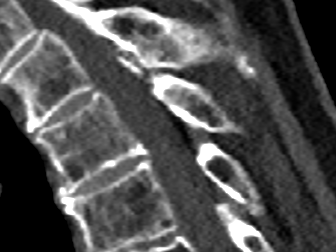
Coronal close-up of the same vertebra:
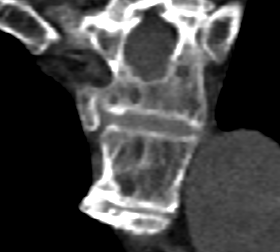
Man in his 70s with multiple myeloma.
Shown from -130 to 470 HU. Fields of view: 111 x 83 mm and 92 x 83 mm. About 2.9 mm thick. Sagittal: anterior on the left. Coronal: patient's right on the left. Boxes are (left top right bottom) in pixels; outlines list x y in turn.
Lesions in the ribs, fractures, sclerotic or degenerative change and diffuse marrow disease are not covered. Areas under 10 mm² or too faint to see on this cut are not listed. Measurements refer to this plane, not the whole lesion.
Two enlarged CT reformats of a vertebra, sagittal then coronal, standard (polyenergetic) image; low-dose, no contrast.
Region: thoracic spine.
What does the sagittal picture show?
| Label | Size on this cut | Position |
|---|---|---|
| focal osteolytic lesion | 17 by 9 mm, attenuation near 10 HU | outline (61 57 68 59 65 67 74 74 78 81 67 93 52 103 43 104 40 97 51 94 43 84 51 78 60 76) |
| focal osteolytic lesion | 14 by 6 mm, attenuation near -30 HU | (116 16 156 34) |
| focal osteolytic lesion | 6 by 5 mm | (66 164 83 180) |
| focal osteolytic lesion | 15 by 11 mm, attenuation near -10 HU | outline (136 182 141 182 148 189 148 196 154 203 154 210 148 216 148 220 138 228 131 226 128 222 134 216 131 206 120 196 114 197 114 192 127 194) |
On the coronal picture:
| Finding | Size | Location |
|---|---|---|
| focal osteolytic lesion | 5 by 4 mm | (127 88 140 101) |
| focal osteolytic lesion | 5 by 4 mm | (177 66 188 78) |
| focal osteolytic lesion | 8 by 5 mm | (185 88 199 110) |
| focal osteolytic lesion | 6 by 4 mm | seen as 2 separate areas, of which the first was measured, (153 166 167 180) and (133 139 143 157) |
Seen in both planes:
Sagittal (40 57 78 104) matches coronal (127 88 140 101); AP 13 mm, transverse 4 mm, craniocaudal 16 mm.